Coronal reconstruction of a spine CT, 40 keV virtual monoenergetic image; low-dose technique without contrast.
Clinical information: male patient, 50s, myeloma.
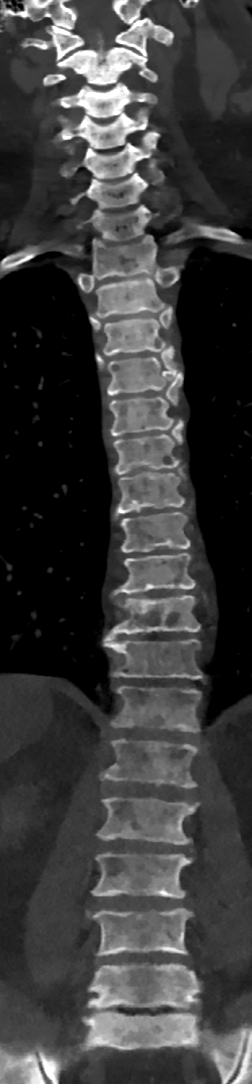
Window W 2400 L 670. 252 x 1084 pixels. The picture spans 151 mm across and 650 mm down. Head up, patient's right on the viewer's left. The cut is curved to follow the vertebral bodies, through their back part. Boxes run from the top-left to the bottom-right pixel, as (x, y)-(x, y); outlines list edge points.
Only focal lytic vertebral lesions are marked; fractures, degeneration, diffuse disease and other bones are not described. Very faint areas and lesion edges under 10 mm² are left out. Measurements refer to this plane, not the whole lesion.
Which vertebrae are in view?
Vertebrae in view: C1 to L5.
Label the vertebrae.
C1: (23, 18)-(173, 59); C2: (44, 47)-(157, 85); C3: (56, 83)-(157, 117); C4: (56, 113)-(147, 149); C5: (60, 132)-(159, 178); C6: (70, 164)-(163, 208); C7: (78, 205)-(181, 240); T1: (93, 236)-(157, 279); T2: (96, 278)-(163, 317); T3: (103, 319)-(165, 355); T4: (107, 357)-(170, 394); T5: (109, 397)-(173, 435); T6: (114, 435)-(178, 474); T7: (117, 474)-(184, 513); T8: (121, 512)-(189, 551); T9: (114, 554)-(194, 592); T10: (105, 596)-(199, 639); T11: (104, 640)-(204, 679); T12: (112, 686)-(201, 731); L1: (101, 739)-(196, 787); L2: (96, 798)-(199, 844); L3: (91, 854)-(191, 897); L4: (86, 909)-(191, 954); L5: (88, 964)-(201, 1007)
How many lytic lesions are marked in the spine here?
13 focal lytic lesions.
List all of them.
Focal lytic lesion, 0.6 x 0.3 cm, at (155, 339)-(160, 348).
Focal lytic lesion, 0.5 x 0.3 cm, at (112, 365)-(119, 370).
Focal lytic lesion, 0.7 x 0.5 cm, at (119, 406)-(126, 415).
Focal lytic lesion, 0.9 x 0.7 cm, at (147, 402)-(160, 413).
Focal lytic lesion, 0.6 x 0.5 cm, at (163, 456)-(171, 464).
Focal lytic lesion, 0.5 x 0.3 cm, at (129, 486)-(134, 493).
Focal lytic lesion, 0.6 x 0.3 cm, at (159, 486)-(163, 494).
Focal lytic lesion, 0.8 x 0.3 cm, seen as 2 separate areas, of which the first was measured, (179, 562)-(183, 574) and (173, 577)-(181, 584).
Focal lytic lesion, 1.7 x 0.9 cm, seen as 2 separate areas, of which the first was measured, (134, 611)-(160, 626) and (165, 613)-(179, 625).
Focal lytic lesion, 1.0 x 0.8 cm, at (132, 689)-(148, 703).
Focal lytic lesion, 1.1 x 0.6 cm, at (171, 749)-(187, 759).
Focal lytic lesion, 0.5 x 0.3 cm, at (132, 821)-(136, 828).
Focal lytic lesion, 1.3 x 1.1 cm, at (105, 858)-(124, 876).